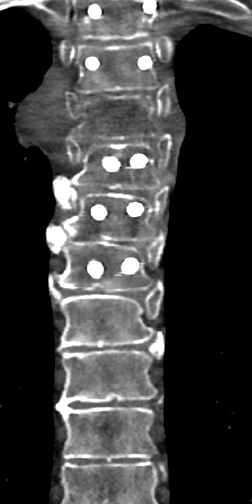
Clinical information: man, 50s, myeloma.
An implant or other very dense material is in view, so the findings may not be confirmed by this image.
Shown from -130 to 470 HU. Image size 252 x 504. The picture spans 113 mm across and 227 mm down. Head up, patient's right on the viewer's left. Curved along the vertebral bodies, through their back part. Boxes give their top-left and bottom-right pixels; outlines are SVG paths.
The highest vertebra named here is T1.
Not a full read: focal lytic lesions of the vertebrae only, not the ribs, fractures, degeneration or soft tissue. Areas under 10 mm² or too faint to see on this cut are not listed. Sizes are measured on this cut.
Coronal CT reformat of the spine, conventional image; low-dose, no contrast.
The image shows T1 to T10.
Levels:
T1: x1=72 y1=0 x2=157 y2=39
T2: x1=78 y1=39 x2=157 y2=92
T3: x1=82 y1=96 x2=156 y2=144
T4: x1=57 y1=142 x2=161 y2=192
T5: x1=63 y1=191 x2=161 y2=241
T6: x1=58 y1=242 x2=149 y2=291
T7: x1=60 y1=295 x2=151 y2=345
T8: x1=59 y1=350 x2=155 y2=405
T9: x1=56 y1=406 x2=155 y2=458
T10: x1=60 y1=462 x2=157 y2=503
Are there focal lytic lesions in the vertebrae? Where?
No lytic lesion was outlined on this cut.